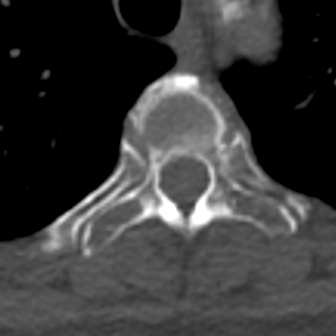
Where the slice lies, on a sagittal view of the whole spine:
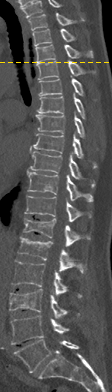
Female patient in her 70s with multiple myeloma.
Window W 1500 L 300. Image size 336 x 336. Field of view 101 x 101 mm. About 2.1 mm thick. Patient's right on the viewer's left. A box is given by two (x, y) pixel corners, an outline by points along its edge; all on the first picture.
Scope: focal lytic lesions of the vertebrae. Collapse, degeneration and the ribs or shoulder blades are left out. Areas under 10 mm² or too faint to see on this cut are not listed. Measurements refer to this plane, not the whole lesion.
First image: transverse CT image centered on the spine, standard (polyenergetic) image; low-dose technique without contrast.
The slice cuts parts of T3 and T4.
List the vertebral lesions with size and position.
No focal lytic lesion is marked on this image.